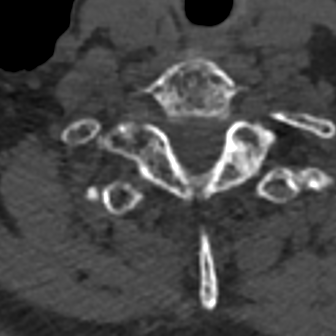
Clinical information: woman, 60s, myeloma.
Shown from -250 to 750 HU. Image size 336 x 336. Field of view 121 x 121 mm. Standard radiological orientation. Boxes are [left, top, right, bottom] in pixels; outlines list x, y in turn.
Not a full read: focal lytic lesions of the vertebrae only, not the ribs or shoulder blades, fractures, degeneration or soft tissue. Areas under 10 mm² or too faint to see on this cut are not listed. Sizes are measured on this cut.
Axial CT of the spine, zoomed in, standard (polyenergetic) image; non-contrast, dual-layer spectral CT.
Region: cervical and thoracic spine.
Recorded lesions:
16 by 11 mm osteolytic lesion, outline [196, 70, 205, 79, 199, 90, 203, 107, 195, 107, 186, 101, 189, 90, 197, 84, 195, 78, 189, 78, 187, 83, 180, 87, 170, 82, 173, 76, 192, 73].
In all, one osteolytic lesion on this image.